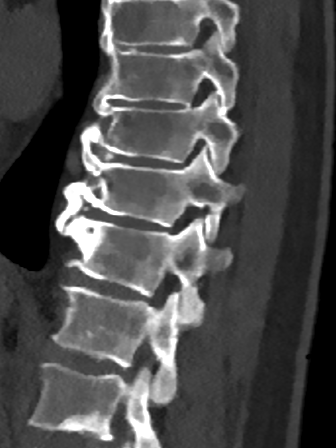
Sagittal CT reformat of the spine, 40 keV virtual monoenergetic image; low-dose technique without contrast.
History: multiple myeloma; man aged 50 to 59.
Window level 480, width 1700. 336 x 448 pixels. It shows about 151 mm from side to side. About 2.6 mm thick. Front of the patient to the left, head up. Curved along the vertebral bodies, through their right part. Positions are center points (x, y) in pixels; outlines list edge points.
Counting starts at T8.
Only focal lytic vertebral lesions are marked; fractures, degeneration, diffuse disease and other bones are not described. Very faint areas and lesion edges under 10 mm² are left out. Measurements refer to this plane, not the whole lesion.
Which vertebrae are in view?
Vertebrae in view: T8 to L2.
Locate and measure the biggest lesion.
19 mm focal lytic lesion, outline (124, 3) (143, 6) (147, 14) (146, 26) (135, 38) (130, 38) (125, 35) (116, 37) (113, 33) (113, 22) (111, 18).
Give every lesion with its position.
- 19 mm focal lytic lesion, outline (124, 3) (143, 6) (147, 14) (146, 26) (135, 38) (130, 38) (125, 35) (116, 37) (113, 33) (113, 22) (111, 18).
- 4 mm focal lytic lesion, at center (126, 119).
- 4 mm focal lytic lesion, at center (213, 127).
- 7 mm focal lytic lesion, at center (184, 261).